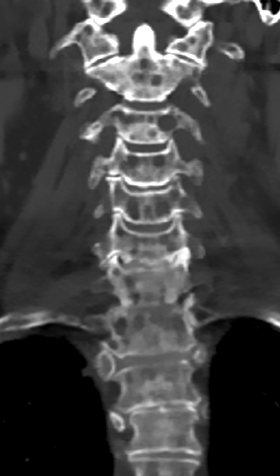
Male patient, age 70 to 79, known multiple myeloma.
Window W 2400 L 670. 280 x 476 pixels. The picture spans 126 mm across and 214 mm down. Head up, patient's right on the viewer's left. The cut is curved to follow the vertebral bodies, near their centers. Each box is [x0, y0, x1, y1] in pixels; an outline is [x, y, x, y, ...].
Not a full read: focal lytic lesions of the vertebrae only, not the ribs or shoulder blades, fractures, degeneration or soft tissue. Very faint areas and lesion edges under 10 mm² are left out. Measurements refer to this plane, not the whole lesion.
Coronal reconstruction of a spine CT, monoenergetic 40 keV image; unenhanced low-dose dual-energy scan.
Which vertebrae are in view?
Vertebrae in view: C1 to T4.
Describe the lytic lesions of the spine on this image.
5 x 4 mm focal lytic lesion, in 2 parts (size of the first), [151, 75, 161, 84] and [140, 59, 148, 68].
11 x 5 mm focal lytic lesion, at [112, 111, 135, 124].
8 x 7 mm focal lytic lesion, at [158, 114, 174, 130].
9 x 5 mm focal lytic lesion, at [121, 156, 139, 168].
6 x 5 mm focal lytic lesion, at [153, 156, 164, 166].
19 x 9 mm focal lytic lesion, in 2 parts (size of the first), outline [174, 190, 178, 192, 178, 196, 176, 200, 169, 202, 170, 207, 167, 213, 161, 215, 143, 213, 143, 210, 146, 207, 152, 209, 155, 207, 156, 197, 160, 196, 167, 200] and [127, 198, 139, 219].
5 x 3 mm focal lytic lesion, at [117, 228, 126, 235].
9 x 5 mm focal lytic lesion, at [160, 235, 174, 250].
6 x 4 mm focal lytic lesion, at [124, 276, 133, 287].
5 x 3 mm focal lytic lesion, at [132, 293, 139, 303].
13 x 6 mm focal lytic lesion, at [114, 317, 128, 344].
14 x 8 mm focal lytic lesion, in 2 parts (size of the first), [156, 315, 185, 331] and [135, 315, 144, 325].
Partly shown focal lytic lesion, at [145, 462, 157, 475].